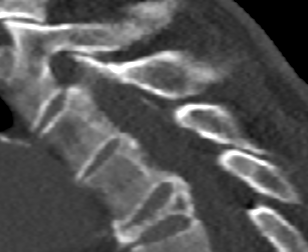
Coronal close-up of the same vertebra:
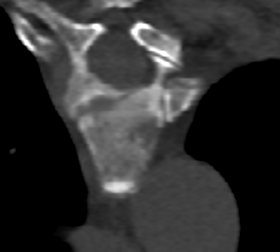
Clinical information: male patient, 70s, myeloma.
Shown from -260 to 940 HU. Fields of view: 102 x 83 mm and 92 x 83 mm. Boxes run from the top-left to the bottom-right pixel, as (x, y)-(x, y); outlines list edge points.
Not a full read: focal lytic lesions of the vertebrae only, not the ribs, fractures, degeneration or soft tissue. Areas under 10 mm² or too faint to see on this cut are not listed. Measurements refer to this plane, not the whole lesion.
Sagittal and coronal CT close-ups of one vertebra, conventional reconstruction; unenhanced low-dose dual-energy scan.
The pictures show the thoracic spine.
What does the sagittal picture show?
9 x 6 mm lytic lesion, at (58, 120)-(77, 146).
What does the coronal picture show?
11 x 8 mm lytic lesion, at (128, 120)-(160, 147).
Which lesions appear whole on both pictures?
Sagittal (58, 120)-(77, 146) matches coronal (128, 120)-(160, 147).